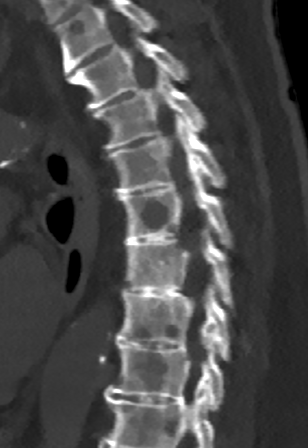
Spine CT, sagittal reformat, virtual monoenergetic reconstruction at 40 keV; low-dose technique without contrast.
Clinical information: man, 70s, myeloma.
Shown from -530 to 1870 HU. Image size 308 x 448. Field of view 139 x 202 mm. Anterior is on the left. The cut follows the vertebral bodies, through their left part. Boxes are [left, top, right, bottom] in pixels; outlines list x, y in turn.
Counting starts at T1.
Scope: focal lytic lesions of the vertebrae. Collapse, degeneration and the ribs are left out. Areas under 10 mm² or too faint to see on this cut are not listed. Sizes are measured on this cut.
Levels shown: T1 to T10.
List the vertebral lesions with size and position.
Focal lytic lesion, 7 by 6 mm, at [69, 20, 84, 34]. Focal lytic lesion, 13 by 12 mm, at [141, 201, 167, 228]. Focal lytic lesion, 7 by 6 mm, at [165, 325, 177, 337]. Focal lytic lesion, 13 by 8 mm, at [137, 356, 166, 372]. Focal lytic lesion, 8 by 5 mm, at [165, 420, 177, 436].
Total: five focal lytic lesions.